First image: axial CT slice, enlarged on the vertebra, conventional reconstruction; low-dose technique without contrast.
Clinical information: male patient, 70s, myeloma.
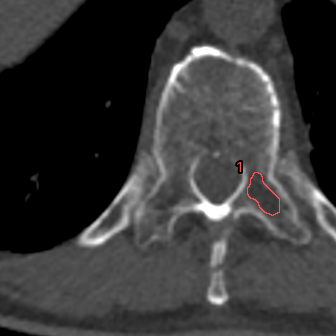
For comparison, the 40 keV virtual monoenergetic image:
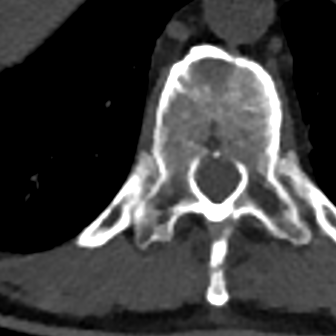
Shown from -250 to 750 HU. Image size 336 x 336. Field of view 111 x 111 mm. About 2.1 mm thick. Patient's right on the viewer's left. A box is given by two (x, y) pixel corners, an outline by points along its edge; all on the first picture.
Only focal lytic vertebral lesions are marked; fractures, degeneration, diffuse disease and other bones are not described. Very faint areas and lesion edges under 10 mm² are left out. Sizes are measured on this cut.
Region: thoracic spine.
Vertebra: (136, 47)-(310, 246).
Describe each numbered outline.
1. Focal lytic lesion, 15 x 7 mm, outline (255, 173) (260, 175) (262, 183) (278, 199) (278, 211) (272, 214) (265, 211) (259, 202) (249, 195) (248, 188).